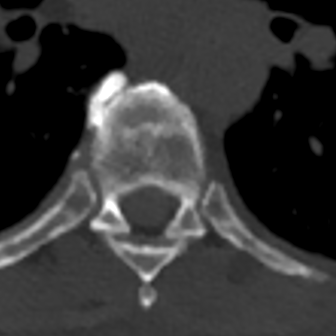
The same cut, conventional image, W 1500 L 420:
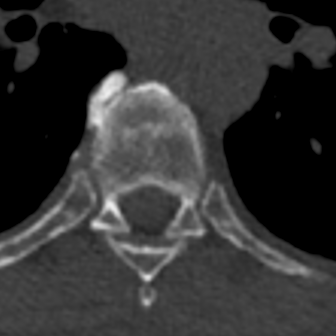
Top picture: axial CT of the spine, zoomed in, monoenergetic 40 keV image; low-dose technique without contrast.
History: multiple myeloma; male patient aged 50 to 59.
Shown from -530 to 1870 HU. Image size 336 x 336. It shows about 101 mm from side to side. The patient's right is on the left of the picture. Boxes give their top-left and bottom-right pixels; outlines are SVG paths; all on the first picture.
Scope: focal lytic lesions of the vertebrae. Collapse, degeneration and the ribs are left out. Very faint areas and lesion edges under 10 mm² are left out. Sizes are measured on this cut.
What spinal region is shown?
Region: thoracic spine.
Levels in the slice: T7 and T8.
The vertebra's cross-section is at x1=90 y1=75 x2=205 y2=239.
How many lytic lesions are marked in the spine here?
No lytic lesion is recorded on this cut.